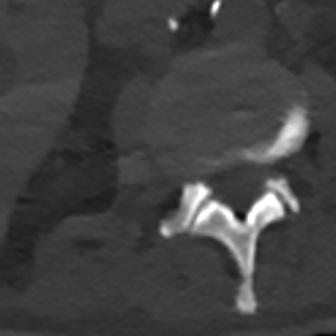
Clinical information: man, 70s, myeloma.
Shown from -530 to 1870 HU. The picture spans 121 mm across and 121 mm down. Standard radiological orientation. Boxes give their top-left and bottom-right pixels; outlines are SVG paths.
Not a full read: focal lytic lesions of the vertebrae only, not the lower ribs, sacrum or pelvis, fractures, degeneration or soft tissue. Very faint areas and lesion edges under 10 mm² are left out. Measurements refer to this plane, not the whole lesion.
Axial CT slice, enlarged on the vertebra, monoenergetic 40 keV image; unenhanced low-dose dual-energy scan.
The slice lies in the lumbar spine.
Levels in the slice: L2 and L3.
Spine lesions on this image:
No focal lytic lesion is marked on this image.